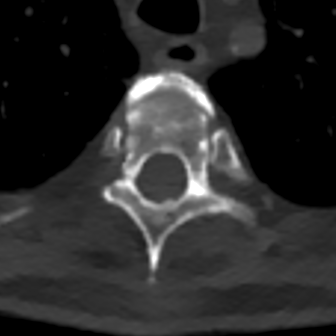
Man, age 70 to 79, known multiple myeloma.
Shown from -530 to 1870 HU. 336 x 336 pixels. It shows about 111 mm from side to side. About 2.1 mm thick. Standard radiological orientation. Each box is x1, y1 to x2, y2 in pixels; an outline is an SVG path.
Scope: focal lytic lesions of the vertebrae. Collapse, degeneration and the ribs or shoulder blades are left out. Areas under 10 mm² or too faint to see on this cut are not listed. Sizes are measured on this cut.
Spine CT, axial close-up, 40 keV virtual monoenergetic image; non-contrast, dual-layer spectral CT.
The slice lies in the thoracic spine.
Vertebra: x1=103 y1=103 x2=252 y2=267.
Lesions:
No lytic lesion is recorded on this cut.